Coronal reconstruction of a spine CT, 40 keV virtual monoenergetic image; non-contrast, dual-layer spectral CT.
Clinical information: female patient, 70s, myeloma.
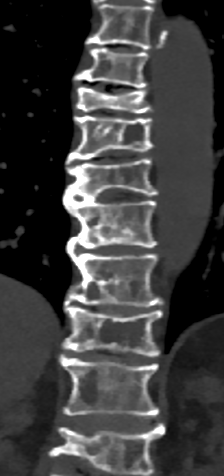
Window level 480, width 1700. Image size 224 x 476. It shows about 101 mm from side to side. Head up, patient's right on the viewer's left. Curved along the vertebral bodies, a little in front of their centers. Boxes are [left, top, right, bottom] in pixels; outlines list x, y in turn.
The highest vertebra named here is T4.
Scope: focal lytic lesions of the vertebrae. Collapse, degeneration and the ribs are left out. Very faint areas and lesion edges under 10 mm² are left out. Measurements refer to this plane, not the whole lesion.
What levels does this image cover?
Levels shown: T4 to L1.
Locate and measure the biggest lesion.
Focal lytic lesion, 29 by 13 mm, at [82, 318, 145, 347].
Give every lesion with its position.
Focal lytic lesion, 14 by 7 mm, seen as 2 separate areas, of which the first was measured, outline [140, 12, 143, 12, 146, 15, 145, 25, 140, 31, 140, 37, 136, 40, 132, 40, 126, 34, 135, 26, 135, 14] and [111, 14, 124, 35].
Focal lytic lesion, 10 by 7 mm, at [93, 56, 110, 77].
Focal lytic lesion, 12 by 8 mm, at [122, 124, 142, 144].
Focal lytic lesion, 13 by 10 mm, seen as 2 separate areas, of which the first was measured, [120, 165, 142, 186] and [109, 170, 114, 183].
Focal lytic lesion, 6 by 5 mm, at [87, 217, 99, 229].
Focal lytic lesion, 8 by 7 mm, seen as 3 separate areas, of which the first was measured, [85, 282, 99, 299], [96, 263, 112, 280] and [130, 280, 141, 296].
Focal lytic lesion, 29 by 13 mm, at [82, 318, 145, 347].
Focal lytic lesion, 16 by 8 mm, at [79, 369, 97, 404].
Focal lytic lesion, 7 by 3 mm, at [87, 447, 101, 454].
Focal lytic lesion, 14 by 8 mm, at [124, 440, 142, 469].